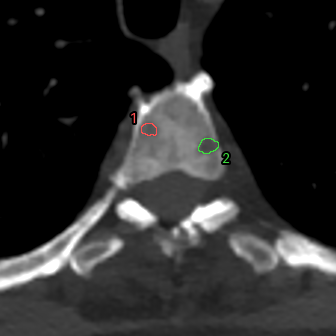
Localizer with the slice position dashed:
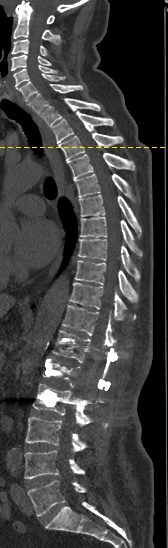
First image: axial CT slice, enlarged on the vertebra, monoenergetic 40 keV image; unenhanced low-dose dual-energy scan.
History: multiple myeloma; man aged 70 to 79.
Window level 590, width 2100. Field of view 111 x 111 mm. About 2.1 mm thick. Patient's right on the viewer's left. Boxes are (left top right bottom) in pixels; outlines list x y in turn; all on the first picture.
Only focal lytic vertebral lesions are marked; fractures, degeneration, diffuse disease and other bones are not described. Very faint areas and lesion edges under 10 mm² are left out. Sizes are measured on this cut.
The slice cuts parts of T3 and T4.
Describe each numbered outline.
1. Lytic lesion, 5 x 3 mm, at (142 124 155 134).
2. Lytic lesion, 6 x 4 mm, at (199 139 217 152).